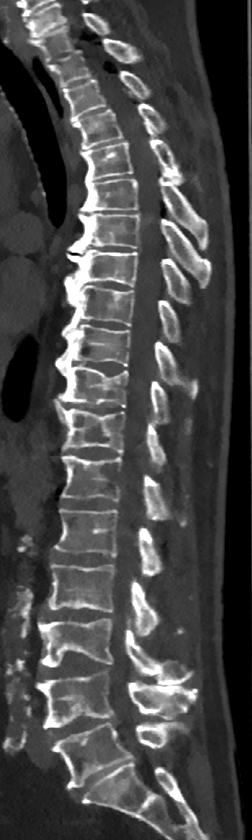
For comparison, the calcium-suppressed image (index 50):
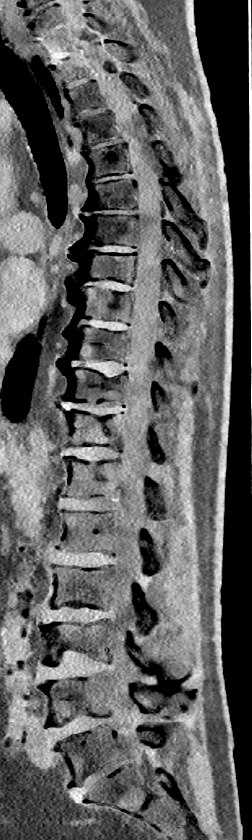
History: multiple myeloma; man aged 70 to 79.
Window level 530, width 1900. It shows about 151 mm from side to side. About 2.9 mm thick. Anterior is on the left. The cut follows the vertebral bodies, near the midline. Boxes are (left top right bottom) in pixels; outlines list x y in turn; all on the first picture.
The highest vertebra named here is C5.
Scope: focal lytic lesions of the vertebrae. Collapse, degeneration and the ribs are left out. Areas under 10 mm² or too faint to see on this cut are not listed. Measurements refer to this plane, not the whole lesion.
Top picture: sagittal reconstruction of a spine CT, monoenergetic 40 keV image; non-contrast, dual-layer spectral CT.
Levels shown: C5 to L5.
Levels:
C5: (17 0 53 15)
C6: (23 0 90 36)
C7: (30 12 108 59)
T1: (49 39 137 86)
T2: (64 71 149 121)
T3: (74 104 164 149)
T4: (82 124 181 184)
T5: (82 179 208 248)
T6: (70 214 211 286)
T7: (68 250 190 304)
T8: (63 276 180 342)
T9: (57 325 196 385)
T10: (56 362 169 423)
T11: (56 402 165 469)
T12: (62 456 169 519)
L1: (54 509 162 574)
L2: (49 565 180 635)
L3: (38 619 190 684)
L4: (36 672 196 728)
L5: (52 723 186 788)
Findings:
Lytic lesion, partly shown, at (28 0 35 7). Lytic lesion, 8 x 6 mm, at (93 262 102 275). Lytic lesion, 8 x 4 mm, at (89 289 95 300). 10 x 5 mm lytic lesion, in 2 parts (size of the first), (82 340 90 355) and (85 328 93 335). Lytic lesion, 13 x 6 mm, at (76 372 87 390). 21 x 11 mm lytic lesion, in 2 parts (size of the first), outline (98 425 100 425 102 435 108 438 108 440 103 443 97 441 88 442 80 439 79 436 75 435 75 433 77 432 79 435 83 436 87 429) and (74 416 84 427). Lytic lesion, 9 x 5 mm, at (59 572 67 586). Lytic lesion, 12 x 9 mm, at (53 699 69 716). 13 x 6 mm lytic lesion, at (70 755 82 774).
Summary: nine lytic lesions.